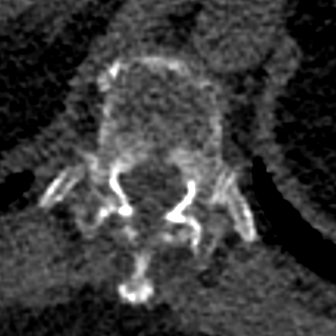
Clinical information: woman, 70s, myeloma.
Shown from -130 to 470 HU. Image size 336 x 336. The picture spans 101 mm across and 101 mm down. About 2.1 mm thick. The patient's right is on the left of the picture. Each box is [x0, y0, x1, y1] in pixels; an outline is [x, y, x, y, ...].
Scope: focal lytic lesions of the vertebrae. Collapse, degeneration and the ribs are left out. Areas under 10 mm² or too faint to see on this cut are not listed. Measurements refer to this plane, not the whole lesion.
Transverse CT image centered on the spine, conventional reconstruction; low-dose technique without contrast.
The slice lies in the thoracic spine.
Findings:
No focal lytic lesion is marked on this image.